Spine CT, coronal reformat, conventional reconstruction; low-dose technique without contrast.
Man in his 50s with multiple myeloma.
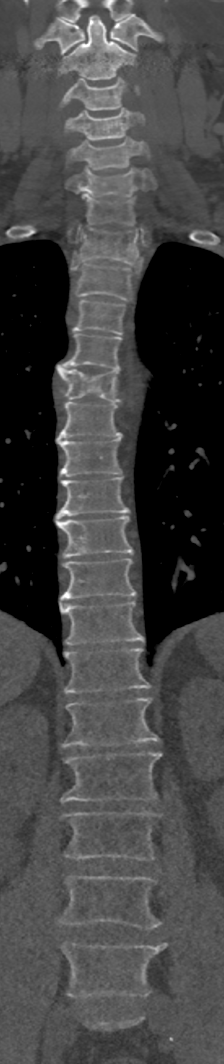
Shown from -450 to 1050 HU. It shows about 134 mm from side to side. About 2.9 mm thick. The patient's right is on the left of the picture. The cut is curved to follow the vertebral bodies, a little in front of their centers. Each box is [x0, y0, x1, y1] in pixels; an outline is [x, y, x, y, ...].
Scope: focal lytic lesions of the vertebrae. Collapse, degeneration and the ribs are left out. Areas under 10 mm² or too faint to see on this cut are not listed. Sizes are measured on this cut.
The image shows C1 to L5.
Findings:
- Focal lytic lesion, 9 x 4 mm, at [85, 119, 94, 132].
- Focal lytic lesion, 9 x 5 mm, at [71, 383, 80, 395].
- Focal lytic lesion, 10 x 6 mm, at [85, 458, 100, 467].